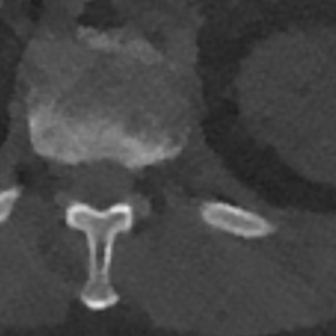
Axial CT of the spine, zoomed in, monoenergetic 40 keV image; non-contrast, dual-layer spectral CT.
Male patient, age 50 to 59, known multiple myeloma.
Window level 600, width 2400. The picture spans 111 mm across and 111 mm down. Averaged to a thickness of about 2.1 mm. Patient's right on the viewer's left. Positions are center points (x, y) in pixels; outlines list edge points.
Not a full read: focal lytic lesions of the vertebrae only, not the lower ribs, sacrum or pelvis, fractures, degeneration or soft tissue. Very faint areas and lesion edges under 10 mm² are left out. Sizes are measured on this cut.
The slice lies in the thoracic spine.
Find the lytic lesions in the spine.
No focal lytic lesion is marked on this image.